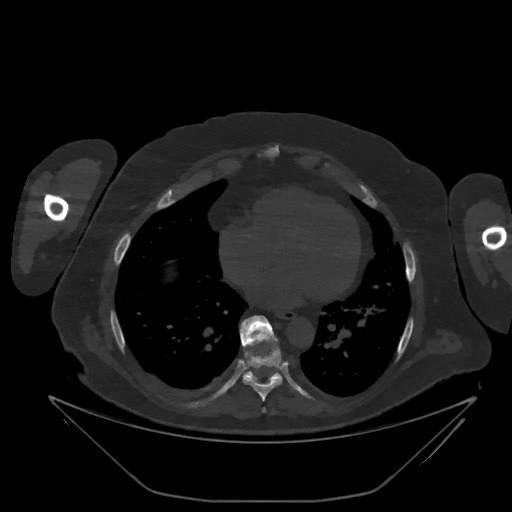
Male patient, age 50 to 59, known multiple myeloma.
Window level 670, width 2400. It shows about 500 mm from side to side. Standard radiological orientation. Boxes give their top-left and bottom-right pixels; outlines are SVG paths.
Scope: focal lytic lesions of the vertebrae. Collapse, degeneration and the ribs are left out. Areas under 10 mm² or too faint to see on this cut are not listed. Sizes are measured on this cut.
Transverse CT image of the body, virtual monoenergetic reconstruction at 40 keV; low-dose, no contrast.
The slice lies in the thoracic spine.
The slice cuts parts of T8 and T9.
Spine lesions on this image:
No lytic lesion is recorded on this cut.